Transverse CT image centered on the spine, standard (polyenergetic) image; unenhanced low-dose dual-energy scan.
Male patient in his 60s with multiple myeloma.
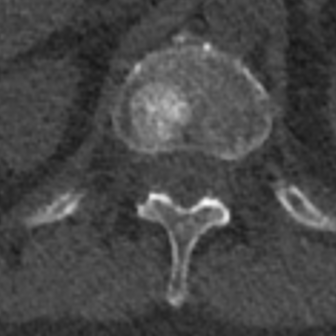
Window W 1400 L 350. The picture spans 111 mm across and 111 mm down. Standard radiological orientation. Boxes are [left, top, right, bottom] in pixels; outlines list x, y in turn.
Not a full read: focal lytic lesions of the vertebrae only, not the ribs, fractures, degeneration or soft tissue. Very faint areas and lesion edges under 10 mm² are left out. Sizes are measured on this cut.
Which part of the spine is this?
The slice lies in the thoracic spine.
Level: T12.
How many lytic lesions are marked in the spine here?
One focal lytic lesion.
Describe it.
- Focal lytic lesion, 8 mm, at [121, 108, 131, 133].